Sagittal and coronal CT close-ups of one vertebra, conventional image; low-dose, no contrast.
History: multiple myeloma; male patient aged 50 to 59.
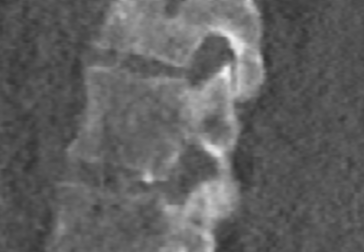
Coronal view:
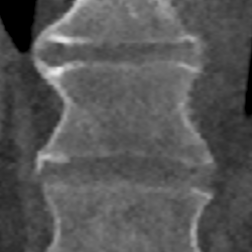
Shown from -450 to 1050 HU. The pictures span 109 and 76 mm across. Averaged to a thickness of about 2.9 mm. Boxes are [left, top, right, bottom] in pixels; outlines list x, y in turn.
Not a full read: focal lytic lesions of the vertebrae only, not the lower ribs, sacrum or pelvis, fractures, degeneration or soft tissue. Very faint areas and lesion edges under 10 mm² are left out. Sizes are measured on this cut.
The pictures show the thoracic and lumbar spine.
Centered on T12. Also in view: T11 and L1.
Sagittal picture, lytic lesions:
Osteolytic lesion, partly visible, at [165, 0, 182, 14]. Osteolytic lesion, 11 mm, outline [105, 127, 118, 138, 113, 142, 117, 158, 111, 162, 104, 161, 101, 154, 95, 153, 104, 139].
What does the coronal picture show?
Osteolytic lesion, 28 mm, outline [170, 128, 173, 128, 173, 136, 184, 148, 189, 145, 193, 147, 191, 154, 147, 154, 142, 148, 136, 148, 131, 154, 114, 154, 100, 139, 132, 138, 135, 135, 158, 139, 162, 132].
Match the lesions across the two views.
Sagittal [95, 127, 118, 162] matches coronal [100, 128, 193, 156]; AP 7 mm, transverse 28 mm, craniocaudal 11 mm.